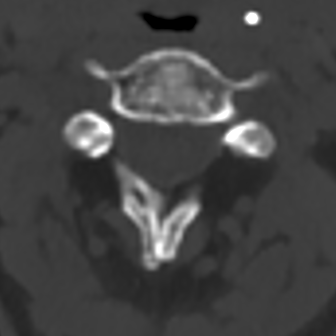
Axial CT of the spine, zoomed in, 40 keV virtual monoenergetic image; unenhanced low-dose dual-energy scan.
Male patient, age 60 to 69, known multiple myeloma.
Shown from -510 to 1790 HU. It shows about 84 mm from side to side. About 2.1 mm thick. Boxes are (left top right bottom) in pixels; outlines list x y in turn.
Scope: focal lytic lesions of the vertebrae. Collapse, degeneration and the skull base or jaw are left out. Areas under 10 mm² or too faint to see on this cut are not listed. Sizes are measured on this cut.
Cervical spine.
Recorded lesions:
| Label | Size on this cut | Position |
|---|---|---|
| focal lytic lesion | 9 mm | (194 69 223 93) |